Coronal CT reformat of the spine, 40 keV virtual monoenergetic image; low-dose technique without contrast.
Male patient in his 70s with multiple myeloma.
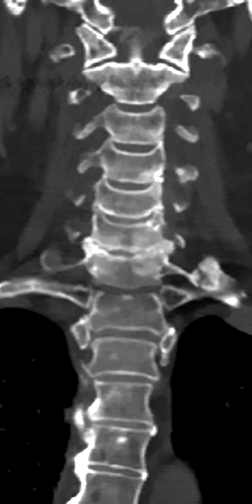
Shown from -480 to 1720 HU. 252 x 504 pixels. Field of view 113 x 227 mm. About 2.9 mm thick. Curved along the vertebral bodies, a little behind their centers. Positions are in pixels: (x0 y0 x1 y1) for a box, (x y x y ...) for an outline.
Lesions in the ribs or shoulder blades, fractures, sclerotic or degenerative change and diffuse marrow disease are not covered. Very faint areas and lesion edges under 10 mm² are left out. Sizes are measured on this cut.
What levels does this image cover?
Levels shown: C1 to T5.
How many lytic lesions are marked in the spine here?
Six focal osteolytic lesions.
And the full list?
Focal osteolytic lesion, 0.6 x 0.4 cm, at (102 149 114 158).
Focal osteolytic lesion, 0.4 x 0.3 cm, at (99 184 107 193).
Focal osteolytic lesion, 0.7 x 0.6 cm, at (143 298 156 311).
Focal osteolytic lesion, 0.7 x 0.3 cm, at (147 321 160 329).
Focal osteolytic lesion, 1.2 x 0.5 cm, at (129 437 139 462).
Focal osteolytic lesion, 0.6 x 0.4 cm, at (90 489 100 500).